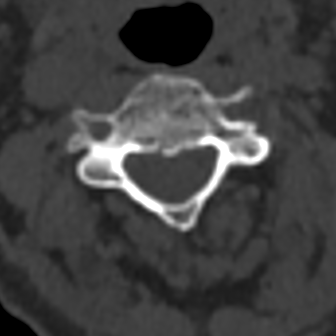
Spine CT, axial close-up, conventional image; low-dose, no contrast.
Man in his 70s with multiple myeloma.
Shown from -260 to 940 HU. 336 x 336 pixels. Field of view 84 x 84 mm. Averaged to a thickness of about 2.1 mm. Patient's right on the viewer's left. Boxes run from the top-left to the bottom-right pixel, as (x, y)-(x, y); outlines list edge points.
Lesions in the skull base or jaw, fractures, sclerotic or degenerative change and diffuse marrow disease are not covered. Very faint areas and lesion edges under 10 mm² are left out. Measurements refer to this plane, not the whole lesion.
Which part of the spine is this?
Cervical spine.
The vertebra's cross-section is at (69, 75)-(269, 230).
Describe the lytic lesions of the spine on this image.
No lytic lesion was outlined on this cut.